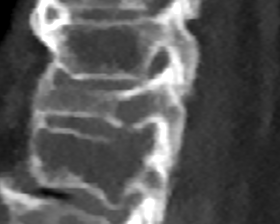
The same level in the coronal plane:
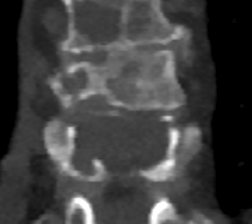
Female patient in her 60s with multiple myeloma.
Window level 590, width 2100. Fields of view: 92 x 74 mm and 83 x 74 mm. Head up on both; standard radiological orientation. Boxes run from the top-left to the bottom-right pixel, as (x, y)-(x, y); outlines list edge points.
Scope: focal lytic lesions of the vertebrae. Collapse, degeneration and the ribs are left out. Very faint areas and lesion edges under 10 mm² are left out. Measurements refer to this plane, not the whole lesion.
Sagittal and coronal CT close-ups of one vertebra, monoenergetic 40 keV image; low-dose, no contrast.
Region: thoracic spine.
The pictures are centered on T10. Also in view: T8, T9, T11 and T12.
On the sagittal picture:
- 25 x 15 mm osteolytic lesion, outline (112, 27) (128, 30) (135, 36) (135, 49) (141, 57) (127, 71) (113, 63) (110, 67) (102, 64) (96, 71) (90, 72) (88, 65) (78, 60) (68, 42) (71, 32) (80, 28) (90, 33).
- 12 x 8 mm osteolytic lesion, at (116, 96)-(149, 123).
- 34 x 16 mm osteolytic lesion, outline (43, 132) (70, 134) (106, 145) (112, 167) (117, 172) (139, 168) (124, 180) (117, 201) (112, 201) (96, 182) (88, 182) (73, 171) (46, 171) (39, 154).
- Partly shown osteolytic lesion, at (19, 214)-(43, 223).
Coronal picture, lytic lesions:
Partly shown osteolytic lesion, in 2 parts, (74, 0)-(120, 43) and (128, 2)-(148, 37).
9 x 6 mm osteolytic lesion, at (62, 71)-(85, 91).
7 x 4 mm osteolytic lesion, at (122, 62)-(139, 77).
15 x 6 mm osteolytic lesion, in 2 parts (size of the first), (146, 122)-(170, 164) and (71, 137)-(95, 173).
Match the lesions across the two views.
Sagittal (116, 96)-(149, 123) matches coronal (62, 71)-(85, 91); AP 11 mm, transverse 8 mm, craniocaudal 9 mm.